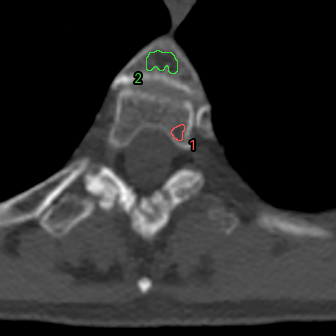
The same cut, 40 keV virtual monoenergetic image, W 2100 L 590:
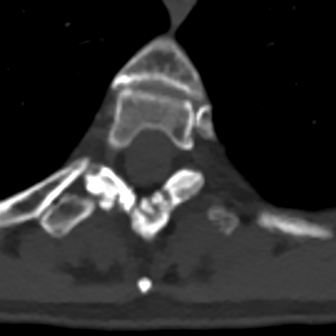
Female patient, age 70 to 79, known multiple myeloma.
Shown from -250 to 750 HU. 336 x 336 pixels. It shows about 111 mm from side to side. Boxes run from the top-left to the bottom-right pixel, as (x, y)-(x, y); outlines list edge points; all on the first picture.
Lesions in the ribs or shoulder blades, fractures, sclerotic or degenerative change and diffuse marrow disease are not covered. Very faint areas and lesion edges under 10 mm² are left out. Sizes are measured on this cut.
First image: transverse CT image centered on the spine, monoenergetic 120 keV image; low-dose technique without contrast.
The slice lies in the thoracic spine.
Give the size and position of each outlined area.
1. Lytic lesion, 5 x 4 mm, at (172, 125)-(183, 139).
2. Lytic lesion, 10 x 7 mm, at (147, 51)-(176, 72).